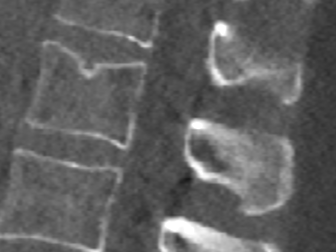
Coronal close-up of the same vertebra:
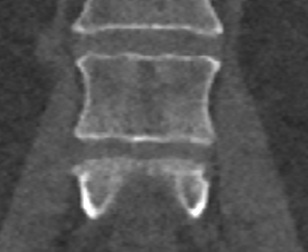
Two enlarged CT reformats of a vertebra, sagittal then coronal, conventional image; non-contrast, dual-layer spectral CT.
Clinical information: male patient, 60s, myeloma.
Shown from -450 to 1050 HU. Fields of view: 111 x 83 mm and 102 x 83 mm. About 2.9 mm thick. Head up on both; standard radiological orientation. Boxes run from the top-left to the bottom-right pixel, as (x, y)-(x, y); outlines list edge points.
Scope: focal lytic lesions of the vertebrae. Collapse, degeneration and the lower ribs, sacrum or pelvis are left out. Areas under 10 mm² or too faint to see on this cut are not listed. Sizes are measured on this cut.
Thoracic and lumbar spine.
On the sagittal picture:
8 x 5 mm focal osteolytic lesion, at (110, 69)-(131, 84).
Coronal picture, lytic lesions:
- 6 x 4 mm focal osteolytic lesion, at (140, 61)-(154, 76).
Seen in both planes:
The lesion at (110, 69)-(131, 84) (sagittal) is the one at (140, 61)-(154, 76) (coronal): 7 mm front to back, 5 mm side to side, 5 mm tall.